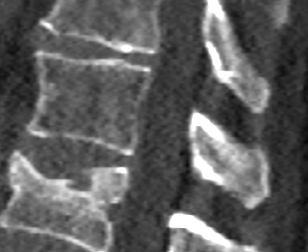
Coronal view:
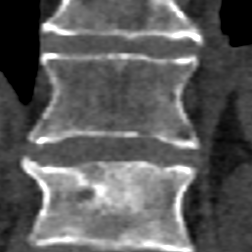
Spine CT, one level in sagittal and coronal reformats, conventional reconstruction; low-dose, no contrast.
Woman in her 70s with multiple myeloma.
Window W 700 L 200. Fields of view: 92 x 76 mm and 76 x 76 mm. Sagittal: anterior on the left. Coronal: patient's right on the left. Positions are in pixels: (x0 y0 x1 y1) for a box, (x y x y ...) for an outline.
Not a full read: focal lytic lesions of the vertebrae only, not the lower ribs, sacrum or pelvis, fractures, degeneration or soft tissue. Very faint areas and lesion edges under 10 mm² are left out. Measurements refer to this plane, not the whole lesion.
Region: thoracic and lumbar spine.
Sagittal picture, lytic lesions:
Focal osteolytic lesion, 0.7 x 0.4 cm, at (46 59 58 80).
Focal osteolytic lesion, 1.5 x 0.6 cm, outline (97 87 101 91 98 96 98 116 91 118 88 124 72 128 72 120 81 122 90 118 81 105 91 100 89 92).
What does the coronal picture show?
- Focal osteolytic lesion, partly visible, at (125 0 149 28).
- Focal osteolytic lesion, 1.2 x 0.8 cm, at (98 81 129 113).
- Focal osteolytic lesion, 0.5 x 0.3 cm, at (76 189 91 200).
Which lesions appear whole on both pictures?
Sagittal (71 87 101 128) matches coronal (98 81 129 113); AP 9 mm, transverse 9 mm, craniocaudal 12 mm.